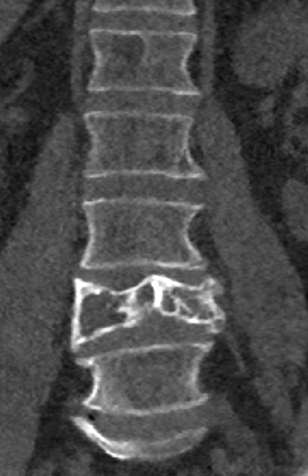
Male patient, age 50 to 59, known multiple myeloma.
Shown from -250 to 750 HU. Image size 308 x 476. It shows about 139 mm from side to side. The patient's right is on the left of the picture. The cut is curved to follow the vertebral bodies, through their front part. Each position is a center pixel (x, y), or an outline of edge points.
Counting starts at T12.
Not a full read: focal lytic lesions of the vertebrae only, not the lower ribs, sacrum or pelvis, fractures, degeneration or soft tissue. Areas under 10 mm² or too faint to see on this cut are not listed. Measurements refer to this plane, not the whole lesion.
Coronal CT reformat of the spine, conventional reconstruction; unenhanced low-dose dual-energy scan.
The image shows T12 to L5.
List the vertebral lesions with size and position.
- 18 x 14 mm focal lytic lesion, at center (128, 52); mean about -10 HU.
- 8 x 6 mm focal lytic lesion, at center (160, 154).
- 5 x 3 mm focal lytic lesion, at center (183, 164).
- 25 x 16 mm focal lytic lesion, in 2 parts (size of the first), center (103, 313) and center (146, 293); mean about 50 HU.